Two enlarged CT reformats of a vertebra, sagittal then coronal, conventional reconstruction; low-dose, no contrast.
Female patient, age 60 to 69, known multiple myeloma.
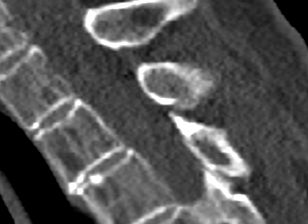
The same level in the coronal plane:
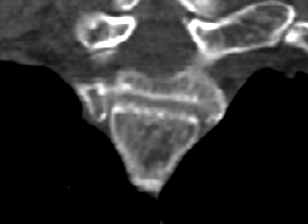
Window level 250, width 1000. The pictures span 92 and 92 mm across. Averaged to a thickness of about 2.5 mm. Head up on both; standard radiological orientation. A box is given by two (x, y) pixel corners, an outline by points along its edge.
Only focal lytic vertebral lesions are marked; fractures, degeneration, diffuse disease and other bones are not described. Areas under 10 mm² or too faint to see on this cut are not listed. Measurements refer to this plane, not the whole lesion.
Region: cervical and thoracic spine.
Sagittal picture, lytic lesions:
Focal lytic lesion, 12 by 5 mm, outline (56, 137) (65, 139) (66, 147) (79, 161) (79, 169) (74, 173) (67, 169) (56, 153) (53, 145); mean about 0 HU.
Focal lytic lesion, 9 by 3 mm, at (80, 111)-(101, 133).
Focal lytic lesion, 10 by 4 mm, outline (200, 143) (208, 143) (216, 148) (228, 161) (223, 164) (213, 161) (202, 151).
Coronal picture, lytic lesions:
Focal lytic lesion, 13 by 6 mm, seen as 2 separate areas, of which the first was measured, outline (164, 132) (170, 134) (168, 142) (171, 152) (168, 160) (165, 163) (159, 161) (149, 170) (145, 170) (142, 162) and (142, 125)-(156, 138); mean about -10 HU.